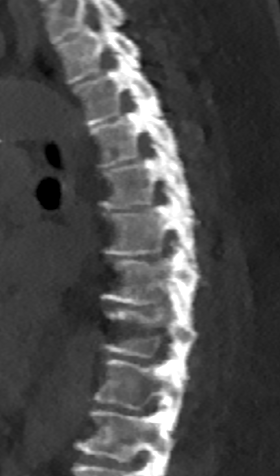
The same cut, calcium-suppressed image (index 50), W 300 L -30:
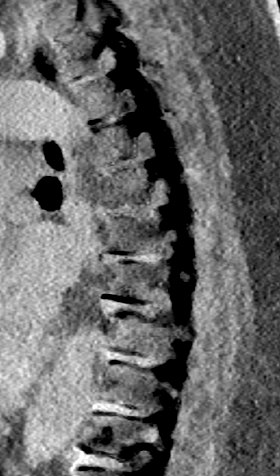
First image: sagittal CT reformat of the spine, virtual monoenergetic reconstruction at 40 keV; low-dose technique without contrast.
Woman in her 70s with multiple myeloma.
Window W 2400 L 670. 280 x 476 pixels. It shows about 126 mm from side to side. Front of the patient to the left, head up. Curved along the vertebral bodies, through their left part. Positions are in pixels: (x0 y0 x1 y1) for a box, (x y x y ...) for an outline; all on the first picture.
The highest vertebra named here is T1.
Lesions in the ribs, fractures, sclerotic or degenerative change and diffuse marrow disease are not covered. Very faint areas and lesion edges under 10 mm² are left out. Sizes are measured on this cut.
The image shows T1 to T11.
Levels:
T1: (43 0 124 43); T2: (58 23 139 83); T3: (74 55 159 124); T4: (91 98 176 165); T5: (102 145 193 215); T6: (104 192 196 269); T7: (105 247 198 320); T8: (106 296 196 377); T9: (95 356 183 431); T10: (77 410 172 475); T11: (73 463 152 475)
Spine lesions on this image:
| Finding | Size | Location |
|---|---|---|
| focal lytic lesion | 6 by 3 mm | (128 171 136 183) |
| focal lytic lesion | 14 by 8 mm | (132 376 154 404) |
| focal lytic lesion | 18 by 7 mm | in 2 parts (size of the first), outline (128 428 140 432 149 428 154 428 159 435 156 439 156 443 152 443 140 436 136 436 131 443 123 443 120 440 124 438 123 435 129 433) and (112 416 122 422) |